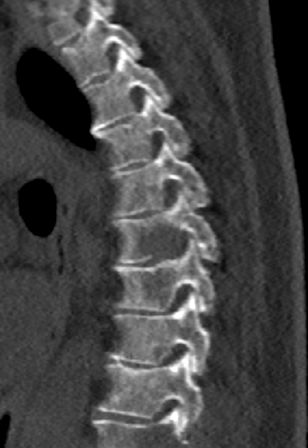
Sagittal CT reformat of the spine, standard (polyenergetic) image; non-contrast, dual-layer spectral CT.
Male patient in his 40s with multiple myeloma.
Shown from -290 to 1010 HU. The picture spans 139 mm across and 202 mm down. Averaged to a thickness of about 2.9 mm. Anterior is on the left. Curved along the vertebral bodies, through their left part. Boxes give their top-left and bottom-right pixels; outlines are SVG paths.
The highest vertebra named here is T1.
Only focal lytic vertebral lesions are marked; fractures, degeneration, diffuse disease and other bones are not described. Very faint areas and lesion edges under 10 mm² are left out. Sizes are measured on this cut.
Vertebrae in view: T1 to T10.
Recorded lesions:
- Focal lytic lesion, 1.3 x 0.8 cm, at x1=130 y1=180 x2=157 y2=198; about 210 HU inside.
- Focal lytic lesion, 1.7 x 1.1 cm, at x1=139 y1=223 x2=164 y2=257; about 80 HU inside.
- Focal lytic lesion, 1.0 x 0.8 cm, at x1=144 y1=276 x2=166 y2=296; about 100 HU inside.
- Focal lytic lesion, 0.6 x 0.4 cm, at x1=154 y1=348 x2=163 y2=358.
- Focal lytic lesion, 0.6 x 0.4 cm, at x1=108 y1=424 x2=116 y2=435.
- Focal lytic lesion, partly visible, at x1=129 y1=425 x2=181 y2=447; about 50 HU inside.